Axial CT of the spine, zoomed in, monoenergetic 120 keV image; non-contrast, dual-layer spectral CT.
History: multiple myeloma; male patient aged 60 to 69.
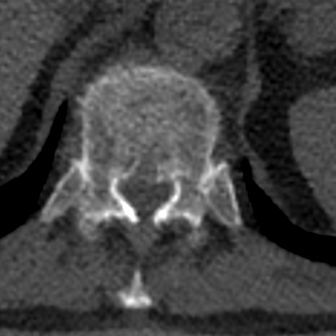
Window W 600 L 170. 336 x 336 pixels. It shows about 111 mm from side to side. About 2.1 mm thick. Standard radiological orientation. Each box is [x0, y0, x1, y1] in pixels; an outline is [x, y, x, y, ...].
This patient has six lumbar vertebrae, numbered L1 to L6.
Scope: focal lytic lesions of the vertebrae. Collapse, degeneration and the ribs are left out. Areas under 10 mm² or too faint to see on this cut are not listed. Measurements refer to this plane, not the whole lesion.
The slice lies in the thoracic spine.
Recorded lesions:
Lytic lesion, 8 x 5 mm, at [95, 138, 113, 162].